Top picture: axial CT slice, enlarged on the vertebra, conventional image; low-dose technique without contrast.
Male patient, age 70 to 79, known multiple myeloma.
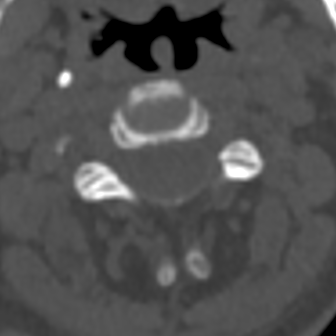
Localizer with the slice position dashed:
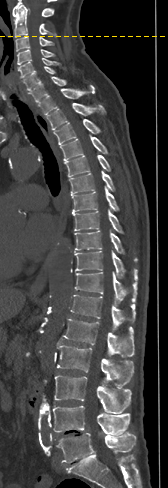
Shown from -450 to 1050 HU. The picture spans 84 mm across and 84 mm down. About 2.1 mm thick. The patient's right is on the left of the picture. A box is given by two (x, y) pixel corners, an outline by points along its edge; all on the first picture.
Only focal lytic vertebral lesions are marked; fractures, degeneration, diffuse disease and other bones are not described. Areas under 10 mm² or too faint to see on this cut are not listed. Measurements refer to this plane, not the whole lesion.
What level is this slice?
The slice cuts parts of C2 and C3.
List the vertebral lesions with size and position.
No focal lytic lesion is marked on this image.